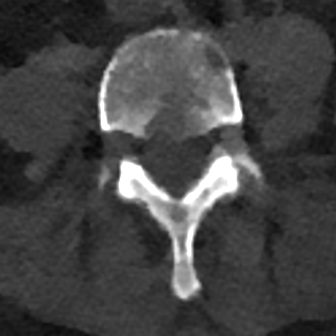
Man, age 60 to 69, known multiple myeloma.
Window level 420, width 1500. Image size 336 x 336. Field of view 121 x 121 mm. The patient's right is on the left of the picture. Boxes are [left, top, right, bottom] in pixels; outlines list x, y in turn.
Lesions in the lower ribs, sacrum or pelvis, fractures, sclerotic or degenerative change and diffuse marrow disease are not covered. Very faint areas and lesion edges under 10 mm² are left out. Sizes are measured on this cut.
Transverse CT image centered on the spine, virtual monoenergetic reconstruction at 40 keV; low-dose technique without contrast.
The slice lies in the lumbar spine.
Level: L4.
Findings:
- Focal osteolytic lesion, 23 x 15 mm, at [144, 92, 192, 137].
- Focal osteolytic lesion, 9 x 5 mm, at [204, 47, 224, 67].